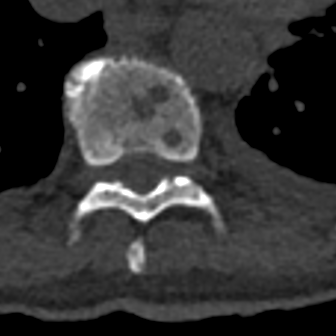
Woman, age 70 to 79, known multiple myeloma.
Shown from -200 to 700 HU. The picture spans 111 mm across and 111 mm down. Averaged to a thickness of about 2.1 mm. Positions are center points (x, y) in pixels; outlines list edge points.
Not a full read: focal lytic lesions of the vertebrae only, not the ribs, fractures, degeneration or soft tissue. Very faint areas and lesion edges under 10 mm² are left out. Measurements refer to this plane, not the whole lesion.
Axial CT of the spine, zoomed in, standard (polyenergetic) image; low-dose, no contrast.
Thoracic spine.
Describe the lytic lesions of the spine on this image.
[{"label": "lytic lesion", "size": "14 mm", "location": "outline (154, 85) (164, 85) (169, 92) (169, 98) (165, 102) (157, 102) (154, 105) (154, 113) (148, 119) (140, 120) (132, 110) (132, 98) (144, 97)", "density": "about 20 HU inside"},
{"label": "lytic lesion", "size": "7 mm", "location": "center (171, 138)"}]